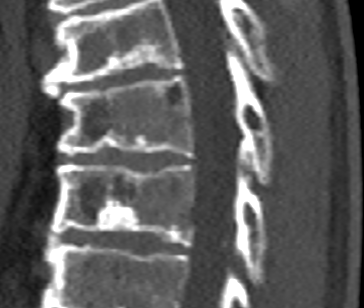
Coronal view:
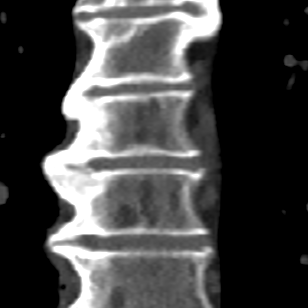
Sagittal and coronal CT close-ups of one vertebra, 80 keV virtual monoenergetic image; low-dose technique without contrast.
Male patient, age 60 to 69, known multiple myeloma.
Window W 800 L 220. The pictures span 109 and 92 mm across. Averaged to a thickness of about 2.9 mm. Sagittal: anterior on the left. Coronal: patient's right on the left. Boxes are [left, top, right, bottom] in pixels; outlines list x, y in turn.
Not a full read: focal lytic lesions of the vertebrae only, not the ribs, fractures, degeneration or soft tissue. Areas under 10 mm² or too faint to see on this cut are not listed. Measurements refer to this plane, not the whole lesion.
The pictures show the thoracic spine.
Centered on T8. Also in view: T6, T7, T9 and T10.
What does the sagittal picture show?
Focal lytic lesion, 12 x 8 mm, at [84, 101, 111, 140].
Focal lytic lesion, 6 x 4 mm, at [167, 84, 180, 104].
Focal lytic lesion, 12 x 7 mm, at [80, 177, 102, 218].
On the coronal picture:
- Focal lytic lesion, 14 x 9 mm, at [134, 100, 165, 143].
- Focal lytic lesion, 16 x 11 mm, outline [143, 180, 152, 185, 152, 202, 149, 210, 155, 213, 155, 224, 139, 221, 126, 227, 119, 227, 117, 213, 122, 206, 129, 205, 138, 212, 143, 208, 140, 203, 143, 197, 140, 182].
- Focal lytic lesion, partly visible, at [111, 291, 123, 307].
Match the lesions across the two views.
Sagittal [84, 101, 111, 140] matches coronal [134, 100, 165, 143]; AP 8 mm, transverse 9 mm, craniocaudal 13 mm.
The lesion at [80, 177, 102, 218] (sagittal) is the one at [117, 180, 155, 227] (coronal): 7 mm front to back, 12 mm side to side, 14 mm tall.